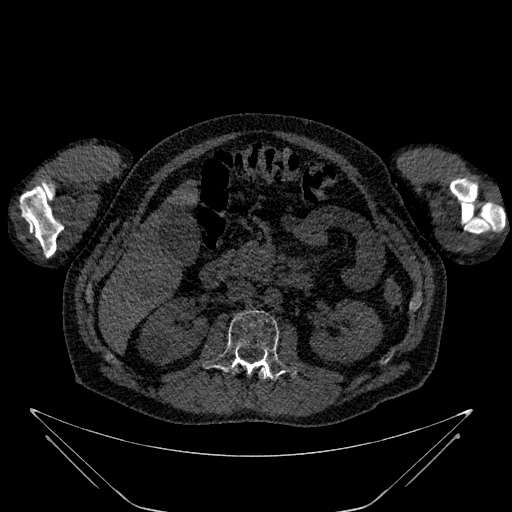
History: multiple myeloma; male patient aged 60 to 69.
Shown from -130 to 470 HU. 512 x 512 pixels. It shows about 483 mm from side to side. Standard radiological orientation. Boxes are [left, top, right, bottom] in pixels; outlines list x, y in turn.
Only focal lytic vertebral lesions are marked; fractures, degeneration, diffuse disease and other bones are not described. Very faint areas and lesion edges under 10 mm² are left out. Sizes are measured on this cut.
Axial CT slice of the trunk, standard (polyenergetic) image; non-contrast, dual-layer spectral CT.
Lumbar spine.
The vertebra's cross-section is at [203, 310, 296, 379].
Findings:
| Finding | Size | Location |
|---|---|---|
| focal osteolytic lesion | 1.3 x 1.0 cm | seen as 2 separate areas, of which the first was measured, [263, 322, 274, 333] and [271, 331, 275, 335] |